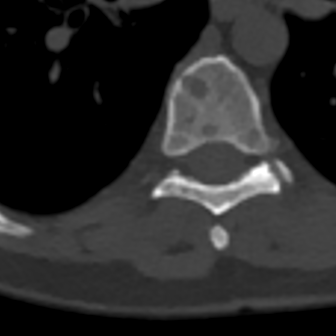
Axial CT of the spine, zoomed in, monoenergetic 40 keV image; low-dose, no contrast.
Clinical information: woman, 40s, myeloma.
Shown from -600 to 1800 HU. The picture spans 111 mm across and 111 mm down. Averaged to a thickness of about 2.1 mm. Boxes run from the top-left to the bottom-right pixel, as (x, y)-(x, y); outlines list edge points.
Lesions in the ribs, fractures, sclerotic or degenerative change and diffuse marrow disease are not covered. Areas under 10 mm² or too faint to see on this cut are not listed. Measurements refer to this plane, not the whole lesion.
The slice lies in the thoracic spine.
Lesions:
| Finding | Size | Location |
|---|---|---|
| focal osteolytic lesion | 9 x 6 mm | (182, 76)-(207, 98) |
| focal osteolytic lesion | 5 x 3 mm | (203, 126)-(216, 134) |